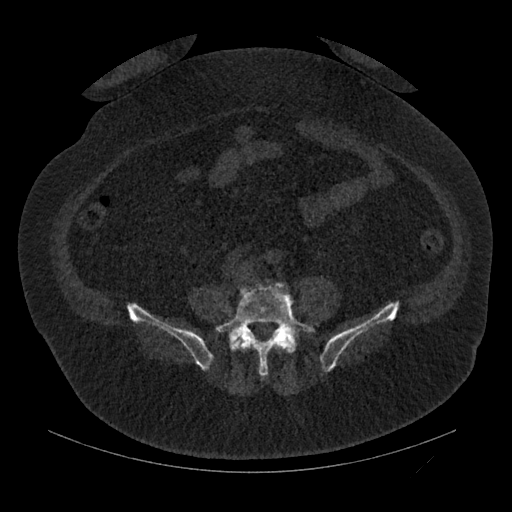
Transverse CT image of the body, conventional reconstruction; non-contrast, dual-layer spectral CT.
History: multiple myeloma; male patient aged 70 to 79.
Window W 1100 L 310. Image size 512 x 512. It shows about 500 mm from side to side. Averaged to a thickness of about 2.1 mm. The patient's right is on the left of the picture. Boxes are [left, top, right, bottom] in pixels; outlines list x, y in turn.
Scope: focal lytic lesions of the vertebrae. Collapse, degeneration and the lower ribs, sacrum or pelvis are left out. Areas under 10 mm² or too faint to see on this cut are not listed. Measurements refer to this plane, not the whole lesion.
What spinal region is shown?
The slice lies in the lumbar spine.
Vertebra: [216, 283, 313, 375].
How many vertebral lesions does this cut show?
No focal lytic lesion is marked on this image.